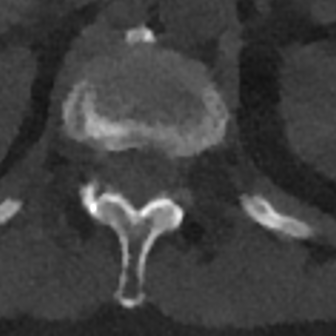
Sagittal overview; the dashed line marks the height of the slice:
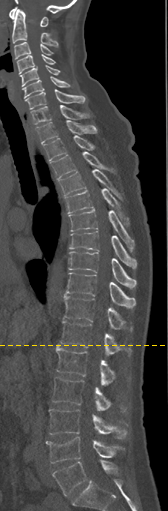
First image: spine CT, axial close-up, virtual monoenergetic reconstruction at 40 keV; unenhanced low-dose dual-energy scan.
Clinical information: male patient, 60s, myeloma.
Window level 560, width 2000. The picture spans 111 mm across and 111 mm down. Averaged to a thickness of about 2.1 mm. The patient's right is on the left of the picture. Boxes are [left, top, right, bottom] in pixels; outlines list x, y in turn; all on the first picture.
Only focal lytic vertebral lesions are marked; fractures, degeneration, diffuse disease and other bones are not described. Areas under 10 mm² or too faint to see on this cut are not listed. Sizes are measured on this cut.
The slice cuts parts of T12 and L1.
T12 lies at [62, 91, 227, 307].
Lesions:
[{"label": "osteolytic lesion", "size": "9 x 4 mm", "location": "[125, 269, 136, 295]"}]